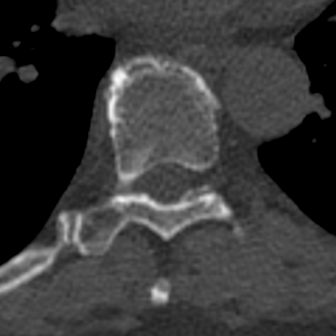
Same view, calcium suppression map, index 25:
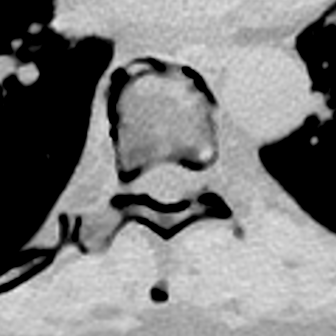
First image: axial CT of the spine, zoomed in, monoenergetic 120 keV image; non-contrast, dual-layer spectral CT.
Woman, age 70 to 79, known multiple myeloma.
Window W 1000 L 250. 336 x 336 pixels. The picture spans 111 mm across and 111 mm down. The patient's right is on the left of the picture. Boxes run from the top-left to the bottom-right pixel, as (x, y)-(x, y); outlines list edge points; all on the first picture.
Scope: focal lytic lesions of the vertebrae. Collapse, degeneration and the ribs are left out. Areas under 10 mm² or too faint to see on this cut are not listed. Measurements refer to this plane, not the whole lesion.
Region: thoracic spine.
Levels in the slice: T8 and T9.
Lesions:
| Finding | Size | Location |
|---|---|---|
| focal osteolytic lesion | 21 by 9 mm | outline (149, 75) (155, 78) (165, 78) (173, 84) (181, 82) (184, 85) (182, 93) (193, 97) (192, 108) (182, 110) (178, 95) (166, 98) (165, 91) (152, 89) (144, 96) (139, 89) (132, 87) (140, 79) |
| focal osteolytic lesion | 6 by 4 mm | (199, 146)-(212, 161) |